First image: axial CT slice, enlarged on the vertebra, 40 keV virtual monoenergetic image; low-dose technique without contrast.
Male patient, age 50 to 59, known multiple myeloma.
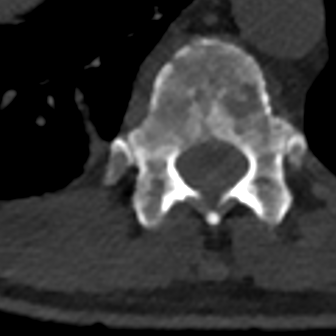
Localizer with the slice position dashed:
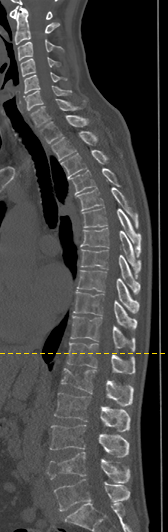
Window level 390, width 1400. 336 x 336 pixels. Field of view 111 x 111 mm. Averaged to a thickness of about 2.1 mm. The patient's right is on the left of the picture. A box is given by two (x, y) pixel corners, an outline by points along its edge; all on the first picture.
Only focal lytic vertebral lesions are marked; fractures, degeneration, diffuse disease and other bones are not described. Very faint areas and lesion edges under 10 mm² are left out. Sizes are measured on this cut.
The slice passes through T12.
Findings:
Focal osteolytic lesion, 14 x 10 mm, outline (246, 84) (256, 87) (256, 97) (261, 102) (261, 108) (258, 111) (249, 112) (243, 120) (236, 120) (228, 107) (222, 106) (220, 101) (224, 96) (230, 97) (232, 94) (238, 101) (246, 101) (248, 94) (243, 93) (243, 85).
In all, one focal osteolytic lesion on this image.